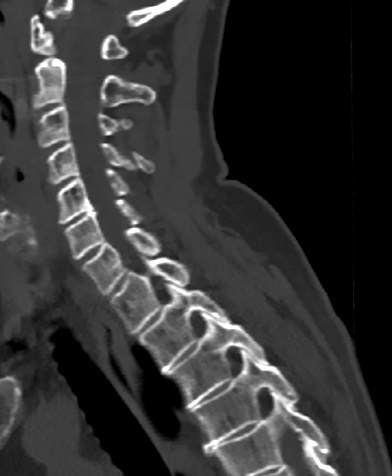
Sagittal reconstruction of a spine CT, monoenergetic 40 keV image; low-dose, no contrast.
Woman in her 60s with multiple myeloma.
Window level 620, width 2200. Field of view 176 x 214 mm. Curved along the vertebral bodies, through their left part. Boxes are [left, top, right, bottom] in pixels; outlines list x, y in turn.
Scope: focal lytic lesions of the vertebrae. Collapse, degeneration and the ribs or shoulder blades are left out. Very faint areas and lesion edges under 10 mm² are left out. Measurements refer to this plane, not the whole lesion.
Vertebrae in view: C1 to T6.
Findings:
5 by 3 mm osteolytic lesion, at [107, 85, 114, 94].
7 by 6 mm osteolytic lesion, at [48, 114, 61, 127].
7 by 6 mm osteolytic lesion, at [65, 186, 78, 200].
14 by 6 mm osteolytic lesion, at [118, 295, 139, 324].
7 by 5 mm osteolytic lesion, in 2 parts (size of the first), [165, 340, 176, 353] and [155, 327, 166, 336].